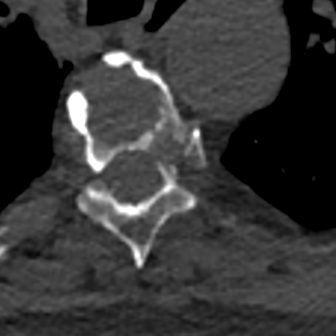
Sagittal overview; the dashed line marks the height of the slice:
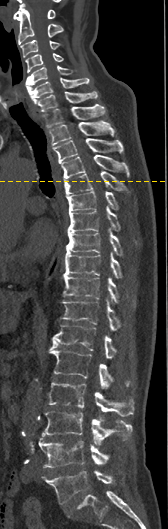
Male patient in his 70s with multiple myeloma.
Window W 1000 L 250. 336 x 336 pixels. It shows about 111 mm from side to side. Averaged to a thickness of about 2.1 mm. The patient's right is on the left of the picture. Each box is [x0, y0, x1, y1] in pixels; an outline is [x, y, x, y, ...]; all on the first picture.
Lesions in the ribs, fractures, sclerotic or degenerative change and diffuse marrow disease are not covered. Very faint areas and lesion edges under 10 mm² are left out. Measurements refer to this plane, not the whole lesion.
First image: spine CT, axial close-up, standard (polyenergetic) image; low-dose, no contrast.
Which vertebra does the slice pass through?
The slice passes through T5.
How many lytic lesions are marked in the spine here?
Two focal lytic lesions.
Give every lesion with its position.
- Focal lytic lesion, 27 by 24 mm, outline [92, 70, 129, 70, 139, 82, 157, 86, 160, 98, 157, 118, 137, 139, 109, 146, 90, 133, 87, 122]; attenuation near 40 HU.
- Focal lytic lesion, 10 by 9 mm, at [152, 135, 178, 164]; attenuation near 50 HU.